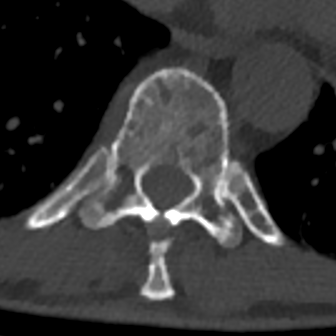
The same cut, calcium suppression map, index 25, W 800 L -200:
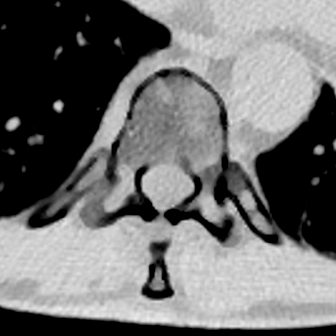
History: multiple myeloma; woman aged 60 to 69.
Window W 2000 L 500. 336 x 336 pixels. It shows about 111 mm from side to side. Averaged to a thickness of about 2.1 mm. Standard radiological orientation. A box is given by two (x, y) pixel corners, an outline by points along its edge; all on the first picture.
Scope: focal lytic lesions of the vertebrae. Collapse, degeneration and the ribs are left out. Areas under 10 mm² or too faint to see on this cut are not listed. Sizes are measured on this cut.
Top picture: spine CT, axial close-up, 40 keV virtual monoenergetic image; low-dose technique without contrast.
Region: thoracic spine.
The slice cuts parts of T9 and T10.
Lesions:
- 16 mm lytic lesion, outline (122, 165) (125, 165) (131, 173) (131, 188) (115, 206) (108, 209) (107, 203) (122, 182) (119, 169).
- 8 mm lytic lesion, at (157, 80)-(171, 103).
- 7 mm lytic lesion, at (187, 122)-(207, 136).